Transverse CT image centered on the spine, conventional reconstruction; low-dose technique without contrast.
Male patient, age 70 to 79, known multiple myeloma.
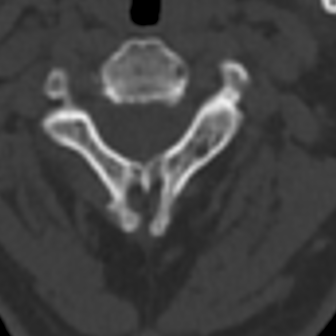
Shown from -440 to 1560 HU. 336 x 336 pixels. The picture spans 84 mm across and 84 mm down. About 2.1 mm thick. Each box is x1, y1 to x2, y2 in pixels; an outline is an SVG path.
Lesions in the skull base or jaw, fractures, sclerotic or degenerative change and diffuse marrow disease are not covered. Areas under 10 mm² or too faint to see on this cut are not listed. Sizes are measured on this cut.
Level: C2.
The vertebra's cross-section is at x1=41 y1=37 x2=249 y2=235.
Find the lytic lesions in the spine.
No lytic lesion is recorded on this cut.